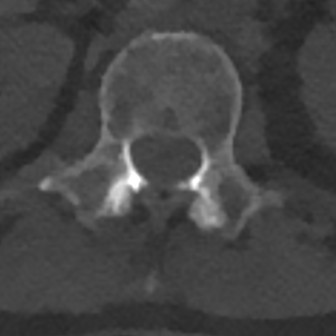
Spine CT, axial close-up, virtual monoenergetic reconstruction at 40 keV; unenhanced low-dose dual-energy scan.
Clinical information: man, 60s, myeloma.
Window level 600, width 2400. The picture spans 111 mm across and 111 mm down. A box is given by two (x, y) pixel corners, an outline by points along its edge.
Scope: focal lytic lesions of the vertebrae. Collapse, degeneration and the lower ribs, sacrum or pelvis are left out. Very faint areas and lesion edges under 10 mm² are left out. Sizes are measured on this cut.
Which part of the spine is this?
The slice lies in the thoracic and lumbar spine.
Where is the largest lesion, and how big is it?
14 mm focal lytic lesion, outline (120, 96) (129, 102) (136, 102) (137, 106) (129, 111) (126, 131) (120, 132) (116, 137) (107, 123) (113, 119) (113, 108).
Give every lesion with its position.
- 14 mm focal lytic lesion, outline (120, 96) (129, 102) (136, 102) (137, 106) (129, 111) (126, 131) (120, 132) (116, 137) (107, 123) (113, 119) (113, 108).
- 7 mm focal lytic lesion, at (164, 110)-(177, 129).
- 4 mm focal lytic lesion, at (207, 60)-(217, 71).